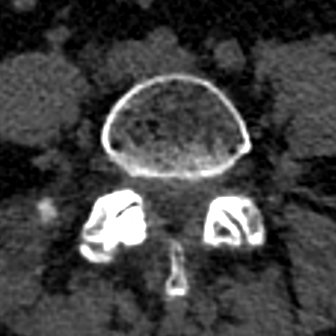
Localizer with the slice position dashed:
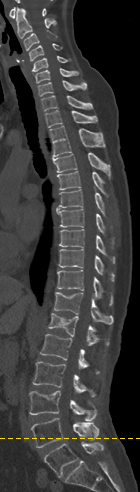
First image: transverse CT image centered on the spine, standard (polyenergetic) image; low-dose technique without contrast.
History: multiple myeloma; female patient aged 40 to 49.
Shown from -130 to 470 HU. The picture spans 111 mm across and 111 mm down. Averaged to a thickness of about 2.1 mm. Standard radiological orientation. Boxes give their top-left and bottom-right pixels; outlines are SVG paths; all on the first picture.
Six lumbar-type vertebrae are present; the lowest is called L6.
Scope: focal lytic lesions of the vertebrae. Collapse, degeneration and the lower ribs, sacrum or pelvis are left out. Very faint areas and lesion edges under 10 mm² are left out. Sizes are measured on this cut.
Levels in the slice: L5 and L6.
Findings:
4 x 3 mm focal lytic lesion, at x1=148 y1=120 x2=156 y2=131.
Summary: one focal lytic lesion.